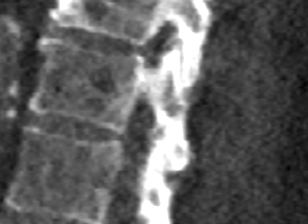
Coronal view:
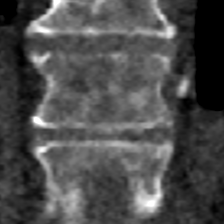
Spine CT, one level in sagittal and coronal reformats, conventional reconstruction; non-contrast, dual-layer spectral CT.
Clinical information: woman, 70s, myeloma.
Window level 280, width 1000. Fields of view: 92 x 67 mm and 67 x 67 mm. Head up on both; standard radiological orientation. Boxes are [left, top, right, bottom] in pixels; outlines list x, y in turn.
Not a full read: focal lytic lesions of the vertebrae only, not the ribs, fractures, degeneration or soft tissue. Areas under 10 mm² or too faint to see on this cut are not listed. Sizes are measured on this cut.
The pictures show the thoracic spine.
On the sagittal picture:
Focal lytic lesion, partly visible, at [85, 0, 107, 19].
Focal lytic lesion, 8 mm, at [89, 67, 114, 95].
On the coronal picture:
- Focal lytic lesion, 6 mm, at [86, 14, 107, 21].
- Focal lytic lesion, partly visible, at [122, 0, 144, 15].
- Focal lytic lesion, 11 mm, at [58, 67, 88, 95]; about 20 HU inside.
- Focal lytic lesion, 6 mm, at [139, 161, 156, 177].
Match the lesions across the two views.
Sagittal [89, 67, 114, 95] matches coronal [58, 67, 88, 95]; AP 8 mm, transverse 9 mm, craniocaudal 8 mm.